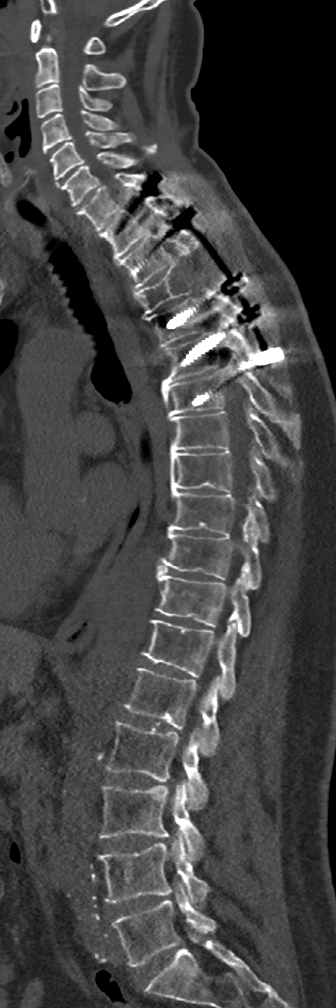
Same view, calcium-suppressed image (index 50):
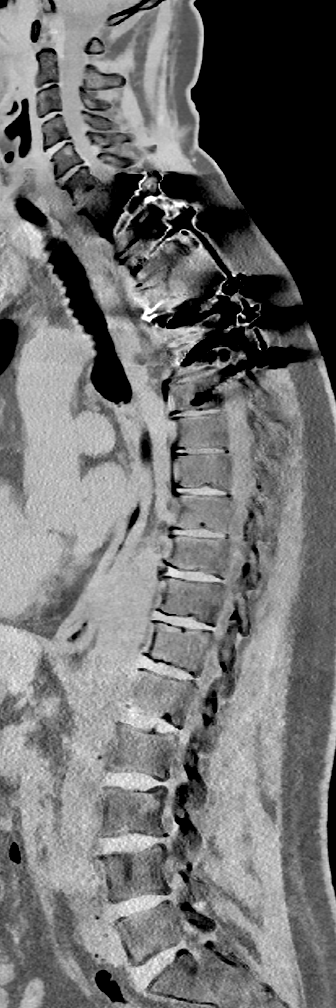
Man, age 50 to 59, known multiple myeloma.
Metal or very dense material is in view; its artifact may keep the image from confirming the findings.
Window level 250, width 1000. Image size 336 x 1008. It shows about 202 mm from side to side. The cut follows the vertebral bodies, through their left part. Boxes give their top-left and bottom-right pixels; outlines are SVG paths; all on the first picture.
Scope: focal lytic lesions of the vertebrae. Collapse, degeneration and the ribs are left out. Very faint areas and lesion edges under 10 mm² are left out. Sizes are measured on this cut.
Top picture: sagittal CT reformat of the spine, standard (polyenergetic) image; unenhanced low-dose dual-energy scan.
The image shows C1 to L5.
Lesions:
| Finding | Size | Location |
|---|---|---|
| lytic lesion | 15 by 10 mm | in 2 parts (size of the first), x1=146 y1=287 x2=167 y2=307 and x1=169 y1=273 x2=186 y2=294 |
| lytic lesion | 8 by 5 mm | x1=185 y1=432 x2=193 y2=443 |
| lytic lesion | 11 by 9 mm | x1=158 y1=693 x2=175 y2=710 |
| lytic lesion | 18 by 8 mm | x1=110 y1=859 x2=123 y2=886 |